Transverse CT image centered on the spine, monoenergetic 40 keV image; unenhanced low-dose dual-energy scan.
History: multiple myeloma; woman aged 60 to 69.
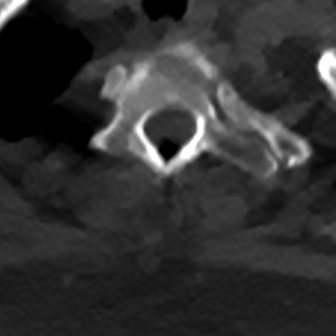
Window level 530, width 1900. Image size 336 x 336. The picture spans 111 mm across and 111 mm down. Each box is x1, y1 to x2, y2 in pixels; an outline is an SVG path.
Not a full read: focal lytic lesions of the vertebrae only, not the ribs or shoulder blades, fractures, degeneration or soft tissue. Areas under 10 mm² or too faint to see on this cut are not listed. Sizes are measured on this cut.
Thoracic spine.
Levels in the slice: T1 and T2.
Vertebra: x1=91 y1=60 x2=276 y2=177.
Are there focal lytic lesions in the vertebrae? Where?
No focal lytic lesion is marked on this image.